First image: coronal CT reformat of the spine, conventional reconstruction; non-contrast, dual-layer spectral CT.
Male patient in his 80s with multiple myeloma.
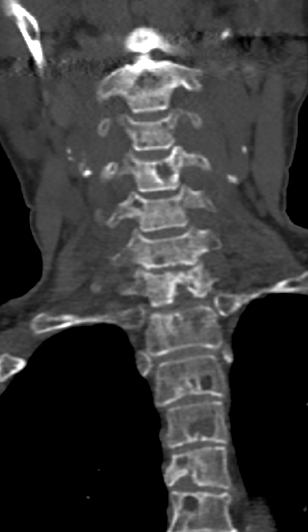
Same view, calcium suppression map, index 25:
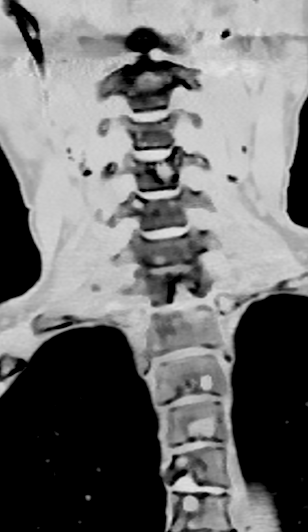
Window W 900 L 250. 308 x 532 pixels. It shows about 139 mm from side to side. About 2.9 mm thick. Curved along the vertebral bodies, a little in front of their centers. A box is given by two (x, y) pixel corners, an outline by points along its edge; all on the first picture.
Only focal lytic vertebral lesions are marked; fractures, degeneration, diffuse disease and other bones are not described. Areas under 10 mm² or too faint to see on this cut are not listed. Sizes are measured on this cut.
Levels shown: C1 to T5.
Vertebrae:
C1: (129, 28)-(160, 51)
C2: (96, 56)-(200, 111)
C3: (99, 112)-(200, 150)
C4: (101, 147)-(208, 192)
C5: (107, 187)-(214, 231)
C6: (112, 229)-(221, 268)
C7: (94, 263)-(215, 306)
T1: (145, 305)-(221, 356)
T2: (155, 354)-(227, 405)
T3: (165, 401)-(228, 447)
T4: (164, 447)-(230, 488)
T5: (168, 490)-(236, 531)
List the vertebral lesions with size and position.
[{"label": "focal lytic lesion", "size": "9 x 7 mm", "location": "(155, 163)-(173, 179)"},
{"label": "focal lytic lesion", "size": "5 x 2 mm", "location": "(154, 257)-(164, 262)"},
{"label": "focal lytic lesion", "size": "5 x 4 mm", "location": "(137, 280)-(145, 288)"},
{"label": "focal lytic lesion", "size": "5 x 3 mm", "location": "(177, 284)-(186, 291)"},
{"label": "focal lytic lesion", "size": "7 x 4 mm", "location": "(194, 313)-(203, 327)"},
{"label": "focal lytic lesion", "size": "7 x 5 mm", "location": "(201, 375)-(211, 388)"},
{"label": "focal lytic lesion", "size": "13 x 9 mm", "location": "(188, 417)-(215, 436)"},
{"label": "focal lytic lesion", "size": "5 x 3 mm", "location": "(177, 457)-(187, 464)"},
{"label": "focal lytic lesion", "size": "7 x 6 mm", "location": "(183, 496)-(197, 510)"}]